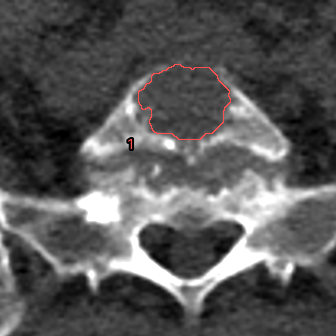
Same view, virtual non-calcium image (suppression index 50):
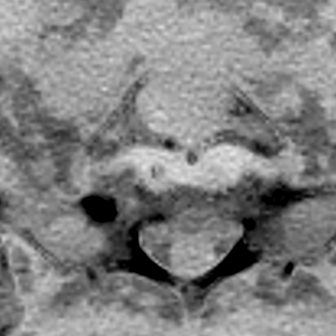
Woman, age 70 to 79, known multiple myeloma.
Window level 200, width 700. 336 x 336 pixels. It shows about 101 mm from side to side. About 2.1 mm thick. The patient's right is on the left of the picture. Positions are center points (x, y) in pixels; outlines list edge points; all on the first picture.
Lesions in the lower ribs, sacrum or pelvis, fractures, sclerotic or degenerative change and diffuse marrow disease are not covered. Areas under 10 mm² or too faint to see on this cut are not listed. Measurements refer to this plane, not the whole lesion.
Top picture: axial CT of the spine, zoomed in, conventional reconstruction; low-dose, no contrast.
The slice lies in the lumbar spine.
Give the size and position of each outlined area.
1. Focal lytic lesion, 27 x 22 mm, outline (175, 65) (191, 70) (208, 68) (228, 91) (222, 121) (199, 138) (155, 131) (150, 122) (152, 109) (143, 108) (139, 101) (139, 92) (152, 81) (152, 76).